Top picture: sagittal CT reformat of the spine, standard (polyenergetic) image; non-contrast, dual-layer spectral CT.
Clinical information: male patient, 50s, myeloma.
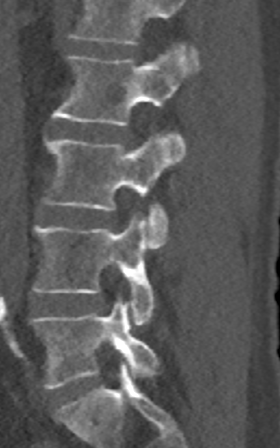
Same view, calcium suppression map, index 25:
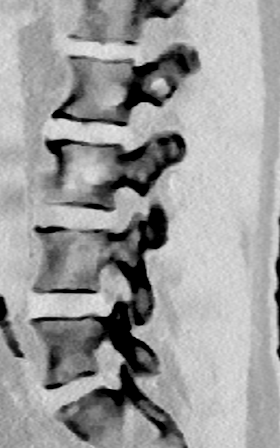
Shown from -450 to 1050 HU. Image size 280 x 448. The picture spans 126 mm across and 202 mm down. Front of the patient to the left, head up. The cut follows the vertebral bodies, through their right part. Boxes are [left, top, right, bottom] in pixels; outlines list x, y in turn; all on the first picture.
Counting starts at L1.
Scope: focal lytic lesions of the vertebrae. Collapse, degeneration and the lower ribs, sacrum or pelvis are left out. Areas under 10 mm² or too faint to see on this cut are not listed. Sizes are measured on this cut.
Levels shown: L1 to L5.
Levels:
L1: [70, 0, 185, 43]; L2: [53, 44, 198, 158]; L3: [43, 133, 172, 247]; L4: [32, 213, 154, 325]; L5: [30, 300, 159, 388]
Findings:
- 14 x 9 mm focal osteolytic lesion, at [100, 82, 124, 109].
- 22 x 15 mm focal osteolytic lesion, outline [77, 149, 80, 149, 85, 155, 91, 154, 93, 150, 97, 151, 98, 156, 94, 162, 103, 165, 103, 169, 96, 177, 96, 183, 91, 183, 80, 171, 77, 171, 74, 177, 75, 187, 73, 190, 68, 190, 65, 186, 72, 175, 73, 164, 75, 162, 73, 153].
- 23 x 8 mm focal osteolytic lesion, outline [79, 236, 88, 237, 86, 241, 88, 246, 80, 244, 76, 248, 78, 251, 76, 263, 80, 270, 73, 274, 74, 279, 72, 283, 69, 284, 64, 274, 67, 267, 66, 257, 69, 253, 70, 244].